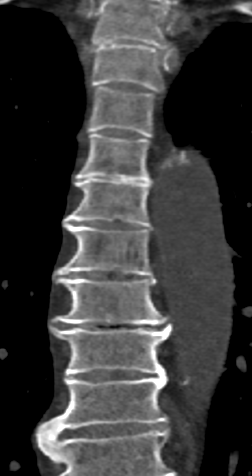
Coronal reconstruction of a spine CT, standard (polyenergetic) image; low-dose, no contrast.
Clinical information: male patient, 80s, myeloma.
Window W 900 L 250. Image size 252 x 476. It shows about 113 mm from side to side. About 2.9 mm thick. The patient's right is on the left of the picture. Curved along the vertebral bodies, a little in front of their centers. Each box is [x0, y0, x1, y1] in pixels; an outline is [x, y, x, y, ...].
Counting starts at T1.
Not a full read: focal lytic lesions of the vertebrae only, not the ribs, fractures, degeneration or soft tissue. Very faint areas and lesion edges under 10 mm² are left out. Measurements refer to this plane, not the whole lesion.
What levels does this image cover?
Levels shown: T1 to T10.
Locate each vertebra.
T1: [93, 0, 168, 47]; T2: [92, 44, 163, 90]; T3: [88, 87, 153, 136]; T4: [78, 134, 149, 181]; T5: [67, 179, 148, 224]; T6: [56, 226, 150, 274]; T7: [54, 279, 165, 324]; T8: [54, 326, 171, 375]; T9: [39, 377, 165, 435]; T10: [38, 431, 174, 475]
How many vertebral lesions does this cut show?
Five focal lytic lesions.
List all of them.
5 by 4 mm focal lytic lesion, at [136, 70, 146, 79].
6 by 5 mm focal lytic lesion, at [99, 159, 111, 170].
7 by 5 mm focal lytic lesion, at [91, 239, 102, 254].
6 by 4 mm focal lytic lesion, at [127, 251, 137, 260].
5 by 4 mm focal lytic lesion, at [141, 446, 150, 455].